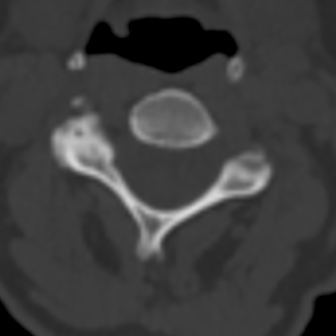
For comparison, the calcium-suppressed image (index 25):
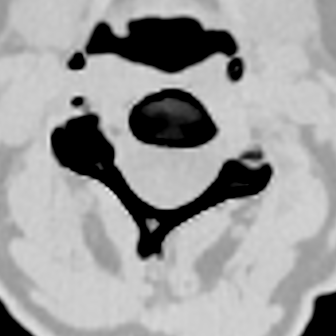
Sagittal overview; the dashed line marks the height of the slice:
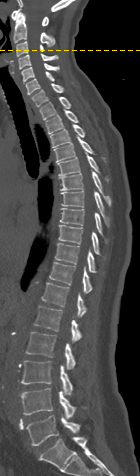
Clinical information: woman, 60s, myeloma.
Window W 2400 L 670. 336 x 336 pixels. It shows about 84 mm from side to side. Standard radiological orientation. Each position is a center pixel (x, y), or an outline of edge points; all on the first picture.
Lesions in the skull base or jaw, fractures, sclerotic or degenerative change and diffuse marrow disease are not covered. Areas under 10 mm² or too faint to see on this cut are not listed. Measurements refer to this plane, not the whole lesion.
Top picture: axial CT slice, enlarged on the vertebra, standard (polyenergetic) image; low-dose technique without contrast.
This is C3.
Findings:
No lytic lesion is recorded on this cut.